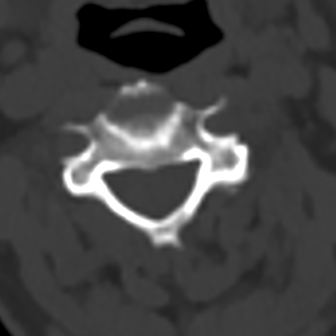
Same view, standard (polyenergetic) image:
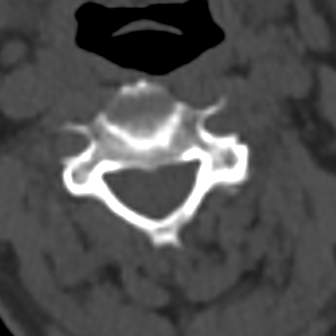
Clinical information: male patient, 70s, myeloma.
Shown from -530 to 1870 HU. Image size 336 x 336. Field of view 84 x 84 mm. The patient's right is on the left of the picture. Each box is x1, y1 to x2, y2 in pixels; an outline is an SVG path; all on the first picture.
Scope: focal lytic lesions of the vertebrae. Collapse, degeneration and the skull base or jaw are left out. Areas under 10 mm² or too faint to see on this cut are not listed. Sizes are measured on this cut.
First image: axial CT slice, enlarged on the vertebra, 40 keV virtual monoenergetic image; non-contrast, dual-layer spectral CT.
Region: cervical spine.
This is C4.
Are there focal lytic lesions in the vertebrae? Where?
No focal lytic lesion is marked on this image.